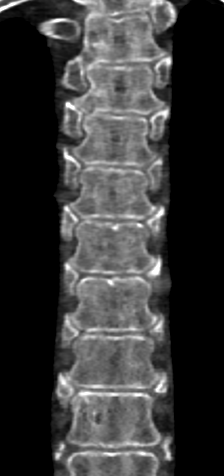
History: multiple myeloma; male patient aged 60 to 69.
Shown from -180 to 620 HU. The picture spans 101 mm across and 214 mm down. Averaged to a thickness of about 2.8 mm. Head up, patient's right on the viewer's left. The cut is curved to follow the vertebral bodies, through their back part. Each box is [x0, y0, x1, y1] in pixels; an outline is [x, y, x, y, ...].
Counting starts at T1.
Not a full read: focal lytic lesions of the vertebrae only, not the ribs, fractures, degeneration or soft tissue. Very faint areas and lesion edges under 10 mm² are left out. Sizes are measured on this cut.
Coronal CT reformat of the spine, conventional reconstruction; low-dose technique without contrast.
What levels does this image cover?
The image shows T1 to T10.
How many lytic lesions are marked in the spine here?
Two osteolytic lesions.
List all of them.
- Osteolytic lesion, partly visible, at [108, 0, 121, 9].
- Osteolytic lesion, 0.6 x 0.3 cm, at [76, 464, 88, 471].